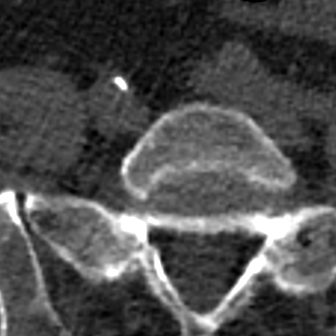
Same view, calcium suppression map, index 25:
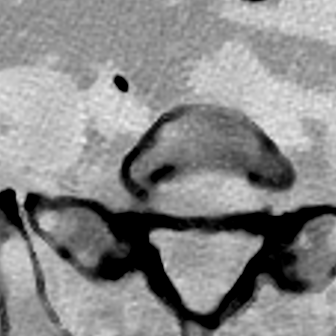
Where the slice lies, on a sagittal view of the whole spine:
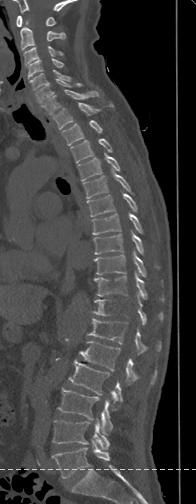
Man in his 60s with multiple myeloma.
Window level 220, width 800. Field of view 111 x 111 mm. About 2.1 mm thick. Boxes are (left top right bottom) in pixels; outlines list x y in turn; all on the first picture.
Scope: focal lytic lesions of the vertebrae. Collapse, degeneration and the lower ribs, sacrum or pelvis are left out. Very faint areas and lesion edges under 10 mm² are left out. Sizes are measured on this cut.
Top picture: spine CT, axial close-up, standard (polyenergetic) image; unenhanced low-dose dual-energy scan.
The slice passes through L5.
Vertebra: (119 104 295 198).
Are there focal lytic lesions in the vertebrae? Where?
No focal lytic lesion is marked on this image.